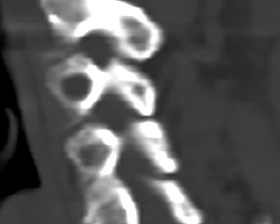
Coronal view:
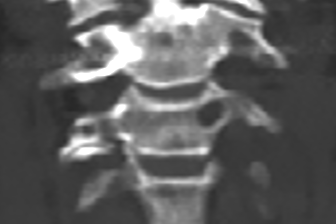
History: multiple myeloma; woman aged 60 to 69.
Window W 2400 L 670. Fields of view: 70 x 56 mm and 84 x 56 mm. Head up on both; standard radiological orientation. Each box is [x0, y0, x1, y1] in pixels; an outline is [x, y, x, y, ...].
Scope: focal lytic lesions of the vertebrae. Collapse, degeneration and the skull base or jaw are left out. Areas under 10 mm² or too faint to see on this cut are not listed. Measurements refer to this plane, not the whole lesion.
Spine CT, one level in sagittal and coronal reformats, monoenergetic 40 keV image; unenhanced low-dose dual-energy scan.
The pictures show the cervical spine.
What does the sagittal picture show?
- 7 mm focal lytic lesion, at [61, 75, 89, 100].
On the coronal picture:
- 8 mm focal lytic lesion, at [196, 100, 223, 126].
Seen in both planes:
The lesion at [61, 75, 89, 100] (sagittal) is the one at [196, 100, 223, 126] (coronal): 7 mm front to back, 7 mm side to side, 7 mm tall.